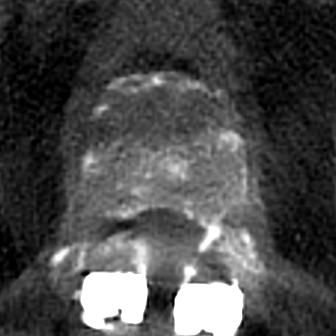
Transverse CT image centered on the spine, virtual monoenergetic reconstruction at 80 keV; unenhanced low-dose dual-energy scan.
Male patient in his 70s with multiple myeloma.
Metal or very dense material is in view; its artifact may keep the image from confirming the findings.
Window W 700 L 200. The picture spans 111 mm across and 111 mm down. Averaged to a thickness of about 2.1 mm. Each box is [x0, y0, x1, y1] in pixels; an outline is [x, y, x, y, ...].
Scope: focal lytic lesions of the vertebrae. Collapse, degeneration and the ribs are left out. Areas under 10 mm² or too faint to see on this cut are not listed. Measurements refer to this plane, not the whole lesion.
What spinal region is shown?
Region: thoracic spine.
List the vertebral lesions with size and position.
No lytic lesion was outlined on this cut.